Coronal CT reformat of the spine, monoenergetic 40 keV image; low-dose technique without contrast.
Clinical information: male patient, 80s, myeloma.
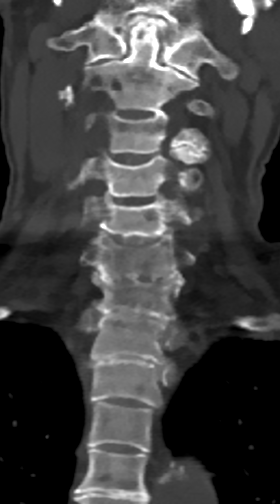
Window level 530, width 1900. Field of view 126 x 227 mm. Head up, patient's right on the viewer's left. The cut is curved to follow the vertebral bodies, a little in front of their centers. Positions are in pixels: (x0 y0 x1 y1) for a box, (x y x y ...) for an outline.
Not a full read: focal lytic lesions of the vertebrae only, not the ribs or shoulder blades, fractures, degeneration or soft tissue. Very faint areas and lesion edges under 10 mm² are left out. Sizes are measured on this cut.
The image shows C1 to T5.
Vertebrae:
C1: (48 16 238 79); C2: (85 19 212 115); C3: (87 111 207 154); C4: (75 148 205 197); C5: (85 195 191 236); C6: (80 230 194 280); C7: (93 272 182 319); T1: (91 314 166 363); T2: (91 360 162 405); T3: (88 402 151 450); T4: (76 450 147 496); T5: (76 494 147 503)
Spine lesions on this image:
Focal osteolytic lesion, 0.6 x 0.5 cm, at (89 75 101 85). Focal osteolytic lesion, 0.6 x 0.5 cm, at (111 79 121 91). 0.6 x 0.4 cm focal osteolytic lesion, at (144 212 157 220). 0.6 x 0.3 cm focal osteolytic lesion, at (98 474 110 481).
Total: four focal osteolytic lesions.